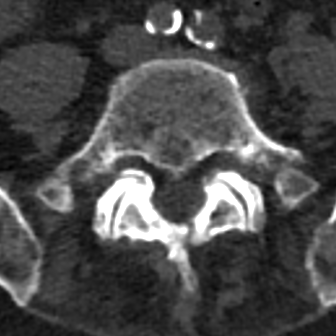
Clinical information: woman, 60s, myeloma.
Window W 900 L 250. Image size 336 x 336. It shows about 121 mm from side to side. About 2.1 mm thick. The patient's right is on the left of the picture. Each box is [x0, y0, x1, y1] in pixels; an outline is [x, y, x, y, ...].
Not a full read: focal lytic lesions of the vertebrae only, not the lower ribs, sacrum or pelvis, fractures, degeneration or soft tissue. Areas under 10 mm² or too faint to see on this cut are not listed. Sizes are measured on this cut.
Axial CT slice, enlarged on the vertebra, conventional image; unenhanced low-dose dual-energy scan.
Region: lumbar spine.
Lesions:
0.6 x 0.5 cm osteolytic lesion, at [139, 123, 153, 138].
Total: one osteolytic lesion.